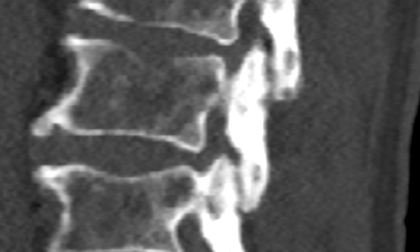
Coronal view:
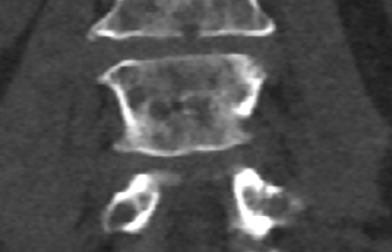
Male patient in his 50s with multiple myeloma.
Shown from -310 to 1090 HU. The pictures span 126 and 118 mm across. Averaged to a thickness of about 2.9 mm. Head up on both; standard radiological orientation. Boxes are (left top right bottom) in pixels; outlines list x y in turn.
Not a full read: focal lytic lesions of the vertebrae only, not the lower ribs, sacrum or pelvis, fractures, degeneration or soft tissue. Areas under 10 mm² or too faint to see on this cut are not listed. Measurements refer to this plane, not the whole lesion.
Two enlarged CT reformats of a vertebra, sagittal then coronal, conventional image; non-contrast, dual-layer spectral CT.
The pictures show the lumbar spine.
Centered on L3. Neighbors in view: L2 and L4.
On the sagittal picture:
Partly visible lytic lesion, seen as 2 separate areas, outline (108 0 157 0 164 1 167 7 164 10 155 9 153 20 136 22 136 15 133 12 111 8) and outline (184 0 227 0 227 3 216 5 207 16 194 9 192 19 184 21). 21 x 15 mm lytic lesion, seen as 2 separate areas, of which the first was measured, outline (172 70 181 77 172 89 172 112 155 115 151 120 152 124 129 125 127 89 131 84 130 75 148 74 147 87 157 89) and outline (117 51 128 57 131 65 138 67 112 69 113 77 102 86 109 92 109 98 85 100 83 94 92 77 99 73 99 62 105 54). Lytic lesion, 6 x 4 mm, at (196 79 215 92). Lytic lesion, 28 x 21 mm, seen as 2 separate areas, of which the first was measured, outline (80 177 91 185 93 193 108 195 107 184 110 183 128 190 131 195 141 194 148 203 146 222 124 222 105 232 86 229 79 234 84 248 68 248 70 233 76 229 72 226 72 189) and outline (181 177 189 180 188 189 177 198 173 206 163 204 162 200 168 193 168 181).
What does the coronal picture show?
Lytic lesion, partly visible, seen as 3 separate areas, outline (124 0 154 0 157 8 146 12 140 18 141 24 134 29 124 29 117 14), outline (231 0 246 0 252 7 252 14 247 22 238 22) and (213 0 227 9). Lytic lesion, 8 x 6 mm, outline (179 12 197 14 198 16 193 19 198 29 194 35 186 35 181 29 177 17). Lytic lesion, 8 x 3 mm, at (130 86 156 95). 13 x 4 mm lytic lesion, seen as 2 separate areas, of which the first was measured, outline (174 74 180 74 185 78 193 74 197 80 213 79 188 87 172 87) and (152 102 166 119).
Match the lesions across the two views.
The lesion at (196 79 215 92) (sagittal) is the one at (130 86 156 95) (coronal): 6 mm front to back, 8 mm side to side, 4 mm tall.